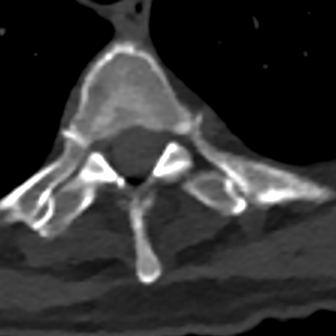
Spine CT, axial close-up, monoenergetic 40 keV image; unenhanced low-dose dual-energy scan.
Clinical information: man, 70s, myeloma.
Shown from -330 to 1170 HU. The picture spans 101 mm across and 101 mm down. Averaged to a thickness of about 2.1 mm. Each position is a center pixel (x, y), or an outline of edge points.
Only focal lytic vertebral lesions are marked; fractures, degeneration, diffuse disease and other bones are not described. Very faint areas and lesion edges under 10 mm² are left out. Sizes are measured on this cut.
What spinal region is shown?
Thoracic spine.
Levels in the slice: T3 and T4.
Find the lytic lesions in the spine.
9 mm focal lytic lesion, at center (95, 97).